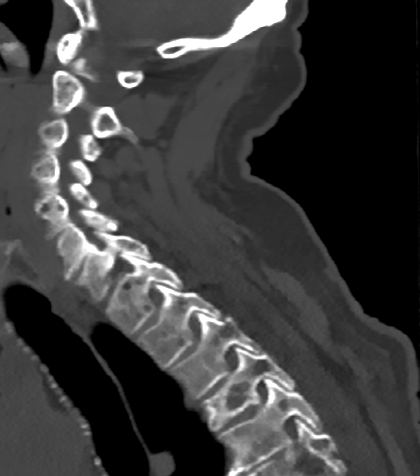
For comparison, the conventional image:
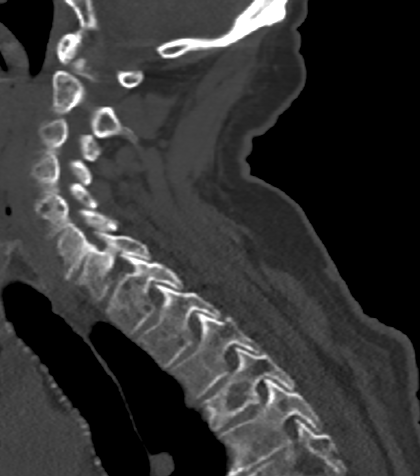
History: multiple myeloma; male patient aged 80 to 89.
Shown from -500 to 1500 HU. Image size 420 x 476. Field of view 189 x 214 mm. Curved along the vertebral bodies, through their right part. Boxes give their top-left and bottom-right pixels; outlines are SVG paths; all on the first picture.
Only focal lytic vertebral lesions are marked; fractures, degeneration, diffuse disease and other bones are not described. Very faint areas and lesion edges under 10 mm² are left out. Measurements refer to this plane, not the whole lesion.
First image: spine CT, sagittal reformat, virtual monoenergetic reconstruction at 40 keV; low-dose technique without contrast.
Levels shown: C1 to T6.
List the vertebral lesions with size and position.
Focal lytic lesion, 14 x 9 mm, at x1=227 y1=382 x2=248 y2=409. 6 x 5 mm focal lytic lesion, at x1=255 y1=361 x2=267 y2=371.
Total: two focal lytic lesions. Largest: 14 x 9 mm.